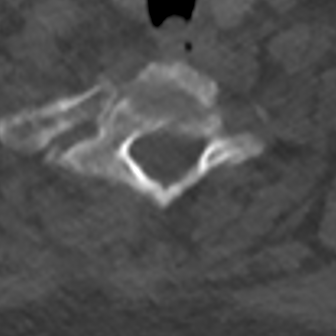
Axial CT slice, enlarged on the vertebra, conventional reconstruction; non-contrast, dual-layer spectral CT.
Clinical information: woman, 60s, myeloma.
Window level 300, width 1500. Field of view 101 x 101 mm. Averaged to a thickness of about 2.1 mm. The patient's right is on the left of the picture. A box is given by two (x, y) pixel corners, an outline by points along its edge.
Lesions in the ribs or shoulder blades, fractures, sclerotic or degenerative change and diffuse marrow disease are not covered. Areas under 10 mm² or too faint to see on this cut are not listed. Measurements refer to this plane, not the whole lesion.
The slice lies in the cervical and thoracic spine.
Levels in the slice: C7 and T1.
The vertebra's cross-section is at (48, 96)-(265, 208).
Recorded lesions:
No lytic lesion was outlined on this cut.